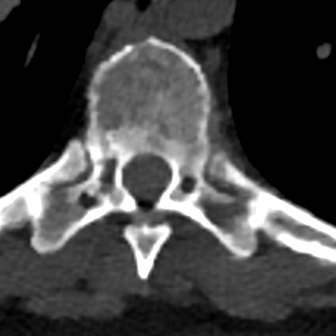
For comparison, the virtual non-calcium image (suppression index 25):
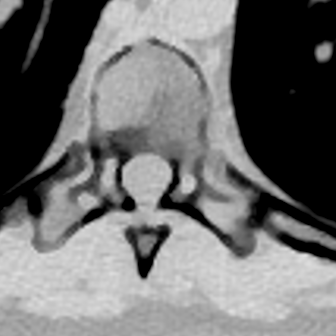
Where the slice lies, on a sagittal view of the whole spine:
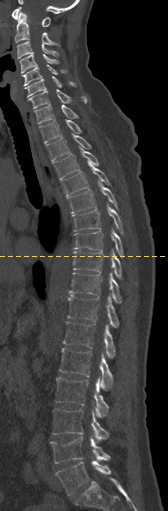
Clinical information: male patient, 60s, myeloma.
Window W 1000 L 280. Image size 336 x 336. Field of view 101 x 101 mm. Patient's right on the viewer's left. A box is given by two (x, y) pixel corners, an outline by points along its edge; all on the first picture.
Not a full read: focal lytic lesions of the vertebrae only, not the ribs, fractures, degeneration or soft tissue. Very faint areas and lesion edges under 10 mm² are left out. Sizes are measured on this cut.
Top picture: transverse CT image centered on the spine, virtual monoenergetic reconstruction at 40 keV; low-dose technique without contrast.
The slice cuts parts of T8 and T9.
Vertebra: (31, 36)-(256, 255).
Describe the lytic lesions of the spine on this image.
[{"label": "osteolytic lesion", "size": "8 x 3 mm", "location": "(103, 160)-(115, 185)"}]